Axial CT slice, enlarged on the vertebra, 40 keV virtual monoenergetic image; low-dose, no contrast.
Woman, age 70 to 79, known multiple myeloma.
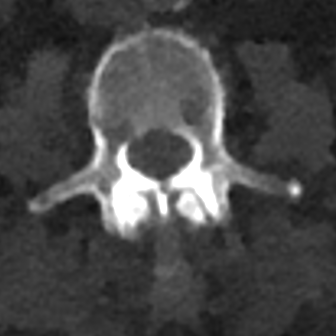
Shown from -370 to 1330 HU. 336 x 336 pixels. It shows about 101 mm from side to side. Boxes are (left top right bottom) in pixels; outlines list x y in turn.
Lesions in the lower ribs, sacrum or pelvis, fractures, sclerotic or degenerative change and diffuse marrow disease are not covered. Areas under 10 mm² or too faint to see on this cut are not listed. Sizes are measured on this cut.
The slice lies in the lumbar spine.
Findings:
1.2 x 0.8 cm lytic lesion, at (103 119 130 154). 1.2 x 0.8 cm lytic lesion, at (180 87 208 125).
In all, two lytic lesions on this image.